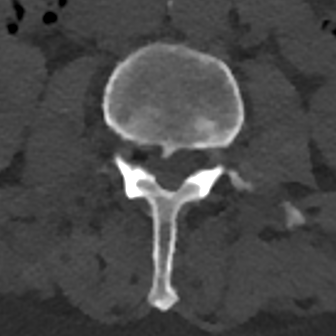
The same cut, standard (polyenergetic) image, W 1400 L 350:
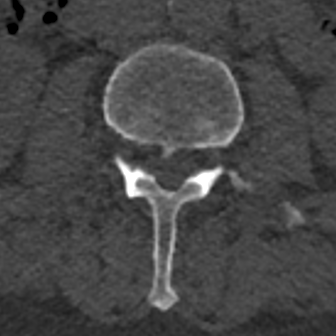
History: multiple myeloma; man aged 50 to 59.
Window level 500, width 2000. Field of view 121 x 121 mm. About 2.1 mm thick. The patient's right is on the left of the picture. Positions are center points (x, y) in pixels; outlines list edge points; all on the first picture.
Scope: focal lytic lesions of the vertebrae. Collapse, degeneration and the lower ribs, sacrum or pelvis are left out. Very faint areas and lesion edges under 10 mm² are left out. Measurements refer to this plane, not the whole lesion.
Top picture: transverse CT image centered on the spine, virtual monoenergetic reconstruction at 40 keV; low-dose technique without contrast.
The slice lies in the lumbar spine.
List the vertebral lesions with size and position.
No lytic lesion is recorded on this cut.